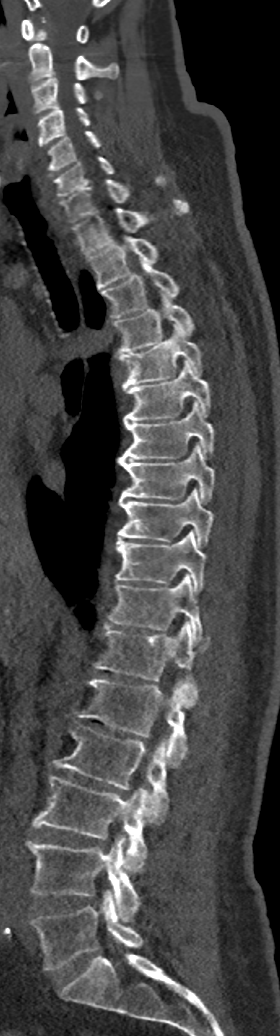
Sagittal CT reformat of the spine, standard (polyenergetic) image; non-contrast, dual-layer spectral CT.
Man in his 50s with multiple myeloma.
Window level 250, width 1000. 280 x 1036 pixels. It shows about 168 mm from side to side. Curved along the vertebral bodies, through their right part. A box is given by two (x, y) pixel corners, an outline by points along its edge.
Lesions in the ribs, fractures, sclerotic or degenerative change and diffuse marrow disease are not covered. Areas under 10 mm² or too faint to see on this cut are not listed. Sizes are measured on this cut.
The image shows C1 to L5.
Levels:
C1: (22, 20)-(87, 42)
C2: (28, 43)-(118, 79)
C3: (31, 77)-(100, 112)
C4: (38, 108)-(89, 145)
C5: (48, 131)-(99, 170)
C6: (53, 157)-(113, 196)
C7: (60, 177)-(165, 222)
T1: (73, 199)-(188, 254)
T2: (88, 237)-(157, 288)
T3: (102, 263)-(177, 318)
T4: (115, 294)-(193, 351)
T5: (120, 325)-(201, 388)
T6: (124, 361)-(210, 420)
T7: (119, 402)-(213, 460)
T8: (118, 444)-(214, 502)
T9: (118, 488)-(213, 545)
T10: (116, 531)-(206, 590)
T11: (108, 575)-(201, 641)
T12: (95, 622)-(208, 707)
L1: (77, 680)-(187, 766)
L2: (53, 727)-(167, 823)
L3: (33, 776)-(148, 871)
L4: (27, 836)-(140, 921)
L5: (30, 891)-(143, 970)
Spine lesions on this image:
Focal lytic lesion, 8 x 4 mm, at (45, 119)-(52, 132). 7 x 4 mm focal lytic lesion, at (90, 216)-(97, 227). Focal lytic lesion, 9 x 5 mm, at (123, 290)-(131, 301). Focal lytic lesion, 15 x 6 mm, at (139, 356)-(150, 379). 7 x 4 mm focal lytic lesion, at (162, 489)-(172, 495). Focal lytic lesion, 13 x 7 mm, at (146, 505)-(167, 516). Focal lytic lesion, 6 x 4 mm, at (160, 528)-(167, 535).
In all, seven focal lytic lesions on this image. The largest measures 15 x 6 mm.